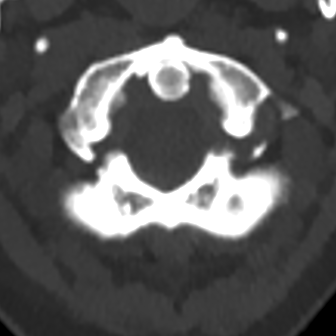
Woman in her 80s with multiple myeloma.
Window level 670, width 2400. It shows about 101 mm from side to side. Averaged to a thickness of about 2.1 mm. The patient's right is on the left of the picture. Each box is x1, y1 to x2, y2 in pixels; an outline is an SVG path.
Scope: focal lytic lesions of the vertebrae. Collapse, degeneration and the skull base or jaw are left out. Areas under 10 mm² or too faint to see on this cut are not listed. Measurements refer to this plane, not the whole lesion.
Axial CT of the spine, zoomed in, virtual monoenergetic reconstruction at 40 keV; low-dose, no contrast.
Levels in the slice: C1 and C2.
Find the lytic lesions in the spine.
No focal lytic lesion is marked on this image.